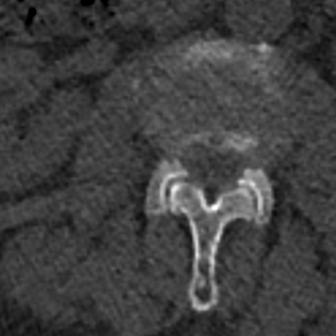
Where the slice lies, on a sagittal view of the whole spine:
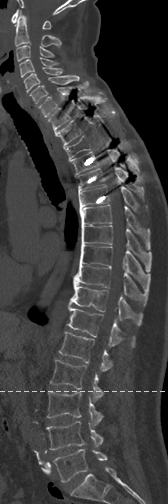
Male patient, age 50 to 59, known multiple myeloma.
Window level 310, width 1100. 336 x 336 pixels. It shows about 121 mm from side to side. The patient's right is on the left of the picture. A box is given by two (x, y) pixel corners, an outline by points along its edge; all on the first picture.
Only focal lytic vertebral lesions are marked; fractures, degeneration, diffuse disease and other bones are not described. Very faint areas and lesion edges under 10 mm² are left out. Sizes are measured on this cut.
Top picture: transverse CT image centered on the spine, conventional image; unenhanced low-dose dual-energy scan.
Levels in the slice: L2 and L3.
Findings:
No lytic lesion was outlined on this cut.